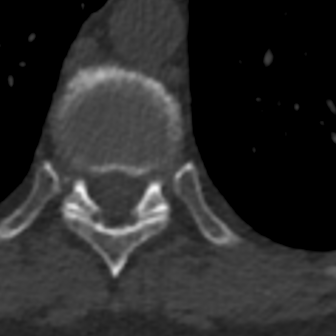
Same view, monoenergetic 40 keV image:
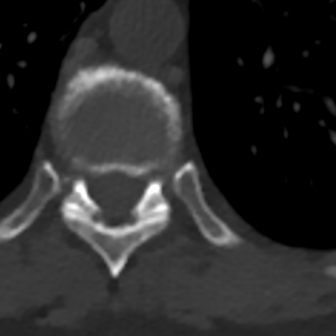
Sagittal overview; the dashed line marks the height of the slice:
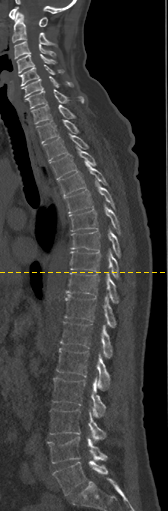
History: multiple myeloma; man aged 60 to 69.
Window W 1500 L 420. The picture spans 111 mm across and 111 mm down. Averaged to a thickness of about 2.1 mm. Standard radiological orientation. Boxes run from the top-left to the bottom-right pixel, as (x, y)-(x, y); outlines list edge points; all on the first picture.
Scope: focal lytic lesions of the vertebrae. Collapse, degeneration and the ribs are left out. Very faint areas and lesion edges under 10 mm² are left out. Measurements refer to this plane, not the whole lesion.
First image: transverse CT image centered on the spine, conventional image; low-dose, no contrast.
Levels in the slice: T9 and T10.
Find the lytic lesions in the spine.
No lytic lesion was outlined on this cut.